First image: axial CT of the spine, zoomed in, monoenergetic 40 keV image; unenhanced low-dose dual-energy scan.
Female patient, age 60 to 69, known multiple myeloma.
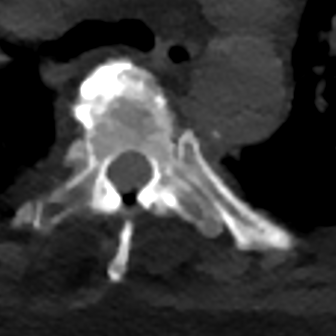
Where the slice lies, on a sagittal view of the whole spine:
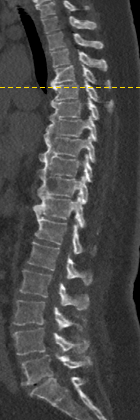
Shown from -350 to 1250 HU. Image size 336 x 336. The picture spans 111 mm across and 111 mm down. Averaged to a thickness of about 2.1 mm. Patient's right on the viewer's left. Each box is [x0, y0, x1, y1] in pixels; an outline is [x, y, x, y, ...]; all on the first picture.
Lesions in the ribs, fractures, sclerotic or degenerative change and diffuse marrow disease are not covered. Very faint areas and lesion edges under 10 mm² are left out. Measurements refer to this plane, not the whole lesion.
The slice cuts parts of T4 and T5.
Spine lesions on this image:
No lytic lesion was outlined on this cut.